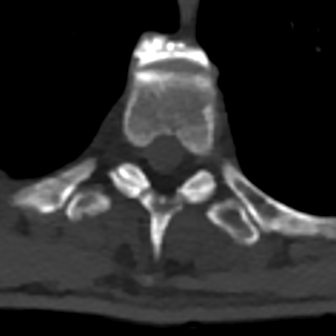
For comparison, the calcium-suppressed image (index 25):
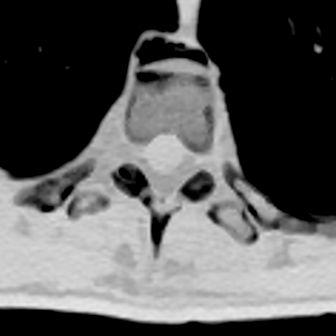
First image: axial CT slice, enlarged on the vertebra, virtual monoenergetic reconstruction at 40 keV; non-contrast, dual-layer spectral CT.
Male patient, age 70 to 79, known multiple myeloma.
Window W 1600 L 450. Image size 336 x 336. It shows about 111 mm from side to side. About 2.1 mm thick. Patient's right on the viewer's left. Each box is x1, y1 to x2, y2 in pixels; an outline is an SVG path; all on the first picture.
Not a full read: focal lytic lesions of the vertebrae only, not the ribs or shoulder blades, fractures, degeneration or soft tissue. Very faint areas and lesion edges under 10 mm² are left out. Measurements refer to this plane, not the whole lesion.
The slice lies in the thoracic spine.
Recorded lesions:
No lytic lesion is recorded on this cut.